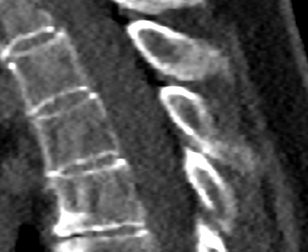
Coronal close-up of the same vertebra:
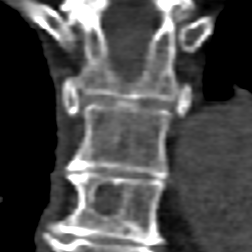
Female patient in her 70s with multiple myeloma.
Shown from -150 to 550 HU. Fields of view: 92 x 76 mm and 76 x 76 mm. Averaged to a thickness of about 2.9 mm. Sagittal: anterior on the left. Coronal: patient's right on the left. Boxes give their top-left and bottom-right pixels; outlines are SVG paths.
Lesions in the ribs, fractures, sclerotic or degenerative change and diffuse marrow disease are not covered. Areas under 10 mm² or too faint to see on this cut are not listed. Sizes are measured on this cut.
Spine CT, one level in sagittal and coronal reformats, conventional reconstruction; low-dose technique without contrast.
Region: thoracic spine.
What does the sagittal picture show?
0.8 x 0.6 cm lytic lesion, at x1=83 y1=127 x2=108 y2=147. Lytic lesion, 0.8 x 0.3 cm, at x1=90 y1=185 x2=99 y2=212.
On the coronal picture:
Lytic lesion, 1.1 x 0.4 cm, outline M140 137L146 138L151 147L141 148L131 142L123 155L117 152L119 142L132 141Z. 1.0 x 0.8 cm lytic lesion, seen as 2 separate areas, of which the first was measured, x1=95 y1=184 x2=122 y2=214 and x1=129 y1=195 x2=145 y2=220.
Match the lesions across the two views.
The lesion at x1=83 y1=127 x2=108 y2=147 (sagittal) is the one at x1=117 y1=137 x2=151 y2=155 (coronal): 8 mm front to back, 10 mm side to side, 6 mm tall.